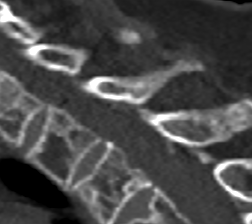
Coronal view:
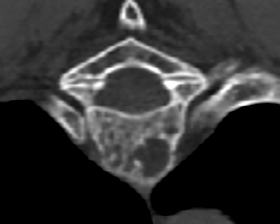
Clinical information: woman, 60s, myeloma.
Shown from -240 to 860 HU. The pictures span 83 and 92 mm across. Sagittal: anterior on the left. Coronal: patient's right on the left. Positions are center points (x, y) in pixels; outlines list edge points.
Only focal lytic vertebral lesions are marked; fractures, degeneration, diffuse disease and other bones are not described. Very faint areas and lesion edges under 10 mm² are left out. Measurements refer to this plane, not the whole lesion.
Sagittal and coronal CT close-ups of one vertebra, conventional reconstruction; low-dose technique without contrast.
Region: cervical and thoracic spine.
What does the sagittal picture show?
- Partly shown lytic lesion, at center (11, 122).
- 15 by 10 mm lytic lesion, at center (55, 155).
- 7 by 3 mm lytic lesion, at center (79, 136).
- 13 by 10 mm lytic lesion, outline (113, 157) (121, 158) (120, 169) (130, 178) (124, 182) (120, 191) (115, 190) (107, 195) (96, 185) (94, 186) (93, 181) (102, 174) (111, 187) (116, 185) (118, 176) (114, 172) (102, 172) (101, 169) (102, 166) (113, 165) (111, 161).
- Partly shown lytic lesion, at center (170, 214).
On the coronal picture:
- 14 by 11 mm lytic lesion, at center (148, 155).
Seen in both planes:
The lesion at center (55, 155) (sagittal) is the one at center (148, 155) (coronal).